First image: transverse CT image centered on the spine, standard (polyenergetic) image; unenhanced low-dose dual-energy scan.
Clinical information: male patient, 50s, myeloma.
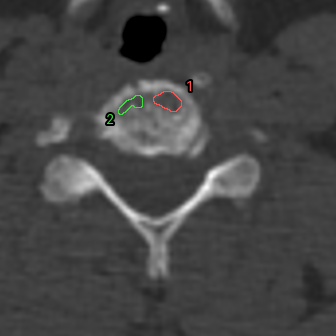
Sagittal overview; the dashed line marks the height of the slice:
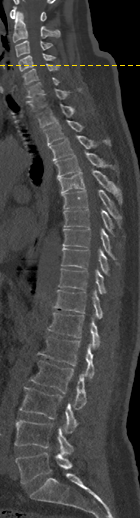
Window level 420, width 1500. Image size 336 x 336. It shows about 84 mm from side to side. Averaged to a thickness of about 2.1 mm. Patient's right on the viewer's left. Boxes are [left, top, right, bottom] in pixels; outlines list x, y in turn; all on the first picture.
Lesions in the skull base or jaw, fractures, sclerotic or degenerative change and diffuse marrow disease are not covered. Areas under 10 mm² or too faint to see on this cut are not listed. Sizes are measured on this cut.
Levels in the slice: C4 and C5.
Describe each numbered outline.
1. Lytic lesion, 7 by 4 mm, outline [164, 92, 172, 93, 180, 101, 175, 110, 155, 102, 154, 98].
2. Lytic lesion, 7 by 3 mm, at [119, 96, 141, 113].